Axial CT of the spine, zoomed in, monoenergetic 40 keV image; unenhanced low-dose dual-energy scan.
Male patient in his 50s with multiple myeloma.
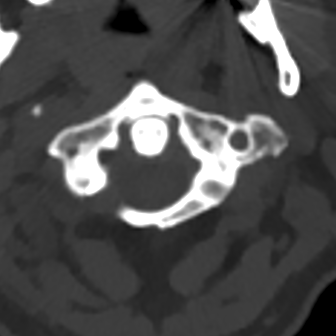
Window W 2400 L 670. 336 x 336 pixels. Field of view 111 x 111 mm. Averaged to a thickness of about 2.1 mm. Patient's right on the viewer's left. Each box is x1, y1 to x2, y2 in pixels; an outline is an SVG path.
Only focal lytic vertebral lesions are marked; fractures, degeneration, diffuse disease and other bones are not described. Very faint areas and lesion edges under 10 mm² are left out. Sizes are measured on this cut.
The slice cuts parts of C1 and C2.
The vertebra's cross-section is at x1=49 y1=83 x2=287 y2=229.
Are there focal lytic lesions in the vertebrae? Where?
No lytic lesion is recorded on this cut.